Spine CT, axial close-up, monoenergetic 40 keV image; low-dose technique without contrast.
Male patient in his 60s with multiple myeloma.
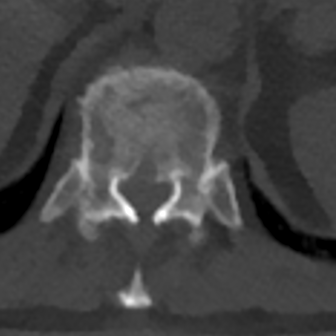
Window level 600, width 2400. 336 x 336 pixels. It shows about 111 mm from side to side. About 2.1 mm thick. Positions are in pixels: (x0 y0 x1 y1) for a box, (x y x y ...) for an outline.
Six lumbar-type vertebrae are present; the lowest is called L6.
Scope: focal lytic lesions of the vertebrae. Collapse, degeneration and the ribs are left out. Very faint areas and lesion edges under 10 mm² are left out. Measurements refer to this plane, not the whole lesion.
The slice lies in the thoracic spine.
Vertebra: (80 66 220 241).
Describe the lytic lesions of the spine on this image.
[{"label": "focal osteolytic lesion", "size": "8 x 5 mm", "location": "(95 138 113 162)"}]